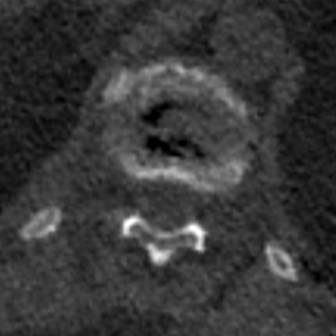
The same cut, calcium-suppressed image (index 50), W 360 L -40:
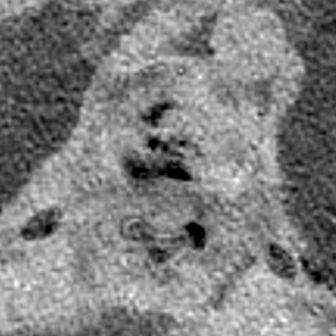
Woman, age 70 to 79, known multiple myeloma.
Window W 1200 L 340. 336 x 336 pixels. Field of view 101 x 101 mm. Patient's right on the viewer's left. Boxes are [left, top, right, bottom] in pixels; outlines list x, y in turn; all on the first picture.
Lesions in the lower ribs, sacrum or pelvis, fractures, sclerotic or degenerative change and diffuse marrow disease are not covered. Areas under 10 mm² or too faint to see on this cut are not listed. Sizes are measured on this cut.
First image: transverse CT image centered on the spine, standard (polyenergetic) image; non-contrast, dual-layer spectral CT.
Thoracic and lumbar spine.
Levels in the slice: T12 and L1.
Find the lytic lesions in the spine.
No lytic lesion was outlined on this cut.